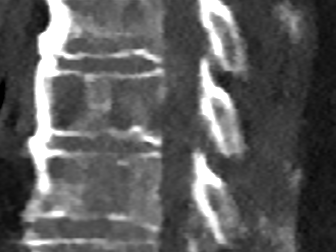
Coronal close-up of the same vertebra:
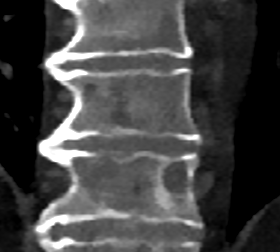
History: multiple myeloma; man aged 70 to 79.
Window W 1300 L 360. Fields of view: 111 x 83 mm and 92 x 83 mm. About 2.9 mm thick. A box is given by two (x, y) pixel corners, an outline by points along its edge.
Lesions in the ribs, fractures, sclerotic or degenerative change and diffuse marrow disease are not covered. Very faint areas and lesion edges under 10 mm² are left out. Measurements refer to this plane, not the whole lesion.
Two enlarged CT reformats of a vertebra, sagittal then coronal, 40 keV virtual monoenergetic image; non-contrast, dual-layer spectral CT.
The pictures show the thoracic spine.
Centered on T9. Neighbors in view: T8, T10 and T11.
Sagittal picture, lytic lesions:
Focal osteolytic lesion, partly visible, at (121, 0)-(142, 21).
Focal osteolytic lesion, 1.9 x 1.1 cm, at (52, 75)-(86, 130).
Focal osteolytic lesion, 1.2 x 0.7 cm, at (108, 94)-(130, 128).
Focal osteolytic lesion, 0.7 x 0.4 cm, at (150, 109)-(161, 130).
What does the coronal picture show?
Focal osteolytic lesion, 1.3 x 0.9 cm, at (154, 16)-(181, 52).
Focal osteolytic lesion, 0.5 x 0.4 cm, at (84, 84)-(95, 98).
Focal osteolytic lesion, 1.2 x 0.6 cm, at (111, 92)-(130, 124).
Focal osteolytic lesion, 1.1 x 0.8 cm, at (164, 162)-(188, 192).
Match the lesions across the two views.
The lesion at (108, 94)-(130, 128) (sagittal) is the one at (111, 92)-(130, 124) (coronal): 7 mm front to back, 6 mm side to side, 11 mm tall.
The lesion at (150, 109)-(161, 130) (sagittal) is the one at (84, 84)-(95, 98) (coronal): 4 mm front to back, 4 mm side to side, 7 mm tall.